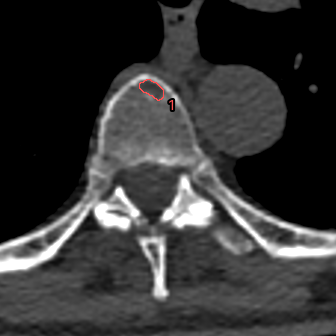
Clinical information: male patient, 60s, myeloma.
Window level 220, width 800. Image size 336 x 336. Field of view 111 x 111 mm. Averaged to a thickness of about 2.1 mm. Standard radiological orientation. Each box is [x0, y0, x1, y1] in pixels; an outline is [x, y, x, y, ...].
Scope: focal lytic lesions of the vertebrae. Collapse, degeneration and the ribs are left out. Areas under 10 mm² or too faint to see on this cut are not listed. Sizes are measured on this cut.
Axial CT of the spine, zoomed in, conventional image; unenhanced low-dose dual-energy scan.
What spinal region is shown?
The slice lies in the thoracic spine.
Levels in the slice: T6 and T7.
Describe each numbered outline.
1. Lytic lesion, 0.8 x 0.4 cm, at [140, 80, 162, 99].